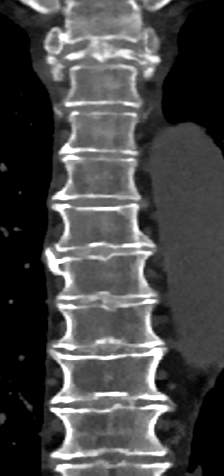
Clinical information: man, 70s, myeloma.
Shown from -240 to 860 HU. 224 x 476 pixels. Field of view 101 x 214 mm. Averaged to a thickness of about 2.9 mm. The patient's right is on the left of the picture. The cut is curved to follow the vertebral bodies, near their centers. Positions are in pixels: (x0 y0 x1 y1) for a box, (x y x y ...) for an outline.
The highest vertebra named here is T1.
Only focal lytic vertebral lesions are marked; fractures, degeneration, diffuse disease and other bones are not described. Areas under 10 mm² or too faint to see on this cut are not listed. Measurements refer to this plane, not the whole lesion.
Coronal CT reformat of the spine, virtual monoenergetic reconstruction at 40 keV; non-contrast, dual-layer spectral CT.
Vertebrae in view: T1 to T11.
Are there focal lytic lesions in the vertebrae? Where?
[{"label": "lytic lesion", "size": "1.1 x 0.5 cm", "location": "(72 167 86 191)"},
{"label": "lytic lesion", "size": "1.2 x 1.0 cm", "location": "outline (120 309 123 310 126 320 130 318 130 314 135 314 140 319 140 322 136 323 126 320 123 323 124 333 115 330 115 318)"},
{"label": "lytic lesion", "size": "1.3 x 0.7 cm", "location": "seen as 2 separate areas, of which the first was measured, (81 415 107 430) and (96 436 105 444)"}]